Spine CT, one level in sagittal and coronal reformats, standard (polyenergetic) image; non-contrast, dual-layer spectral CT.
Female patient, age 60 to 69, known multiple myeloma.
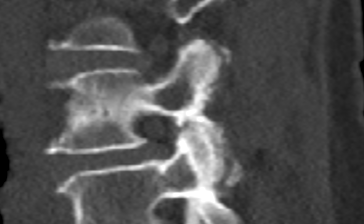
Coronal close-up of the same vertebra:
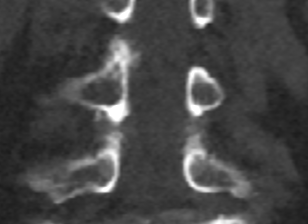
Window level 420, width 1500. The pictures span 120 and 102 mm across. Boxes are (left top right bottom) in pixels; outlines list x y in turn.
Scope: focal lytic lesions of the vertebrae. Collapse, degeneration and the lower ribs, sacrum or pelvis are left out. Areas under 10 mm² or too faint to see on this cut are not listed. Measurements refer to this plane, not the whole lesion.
Region: lumbar spine.
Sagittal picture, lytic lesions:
| Label | Size on this cut | Position |
|---|---|---|
| focal osteolytic lesion | 0.8 x 0.6 cm | (163 88 184 107) |
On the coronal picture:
| Label | Size on this cut | Position |
|---|---|---|
| focal osteolytic lesion | 0.8 x 0.6 cm | (93 83 116 102) |
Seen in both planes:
Sagittal (163 88 184 107) matches coronal (93 83 116 102); AP 7 mm, transverse 8 mm, craniocaudal 6 mm.